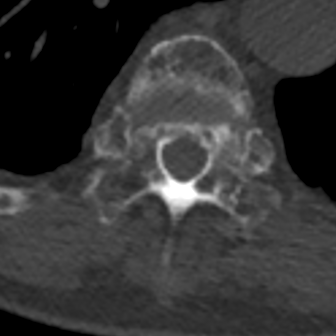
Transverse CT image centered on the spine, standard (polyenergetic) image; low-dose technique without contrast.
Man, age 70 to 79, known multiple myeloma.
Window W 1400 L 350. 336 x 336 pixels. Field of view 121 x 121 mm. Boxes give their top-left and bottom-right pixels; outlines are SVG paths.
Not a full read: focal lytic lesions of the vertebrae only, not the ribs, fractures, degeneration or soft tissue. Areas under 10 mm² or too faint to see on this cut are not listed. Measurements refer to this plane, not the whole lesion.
The slice lies in the thoracic spine.
Levels in the slice: T9 and T10.
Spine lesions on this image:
[{"label": "lytic lesion", "size": "15 by 10 mm", "location": "seen as 3 separate areas, of which the first was measured, x1=178 y1=41 x2=213 y2=71, x1=149 y1=55 x2=164 y2=69 and x1=214 y1=67 x2=228 y2=81"},
{"label": "lytic lesion", "size": "18 by 6 mm", "location": "outline M149 145L153 148V158L139 168L142 183L136 189L126 188L124 178L142 160Z"}]